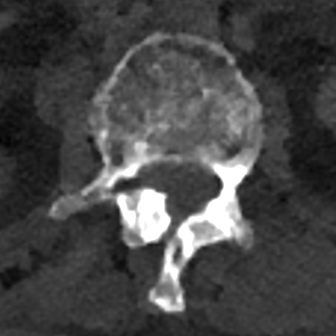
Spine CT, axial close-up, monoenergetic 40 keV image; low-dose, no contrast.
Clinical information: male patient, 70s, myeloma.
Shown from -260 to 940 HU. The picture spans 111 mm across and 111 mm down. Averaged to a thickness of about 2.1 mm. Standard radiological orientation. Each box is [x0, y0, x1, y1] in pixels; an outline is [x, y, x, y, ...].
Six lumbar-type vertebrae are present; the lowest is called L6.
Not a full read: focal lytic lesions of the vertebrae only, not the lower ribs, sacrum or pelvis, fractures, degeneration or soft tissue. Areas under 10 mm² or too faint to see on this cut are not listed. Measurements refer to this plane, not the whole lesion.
Lumbar spine.
The vertebra's cross-section is at [52, 33, 261, 245].
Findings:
- 13 by 8 mm osteolytic lesion, at [108, 107, 146, 132].
- 6 by 4 mm osteolytic lesion, at [111, 148, 122, 165].
- 5 by 3 mm osteolytic lesion, at [227, 144, 240, 156].